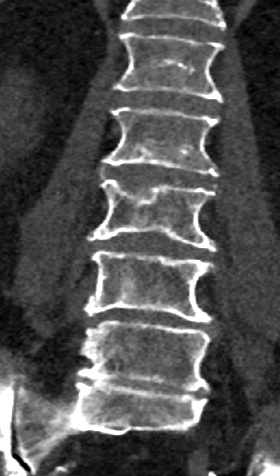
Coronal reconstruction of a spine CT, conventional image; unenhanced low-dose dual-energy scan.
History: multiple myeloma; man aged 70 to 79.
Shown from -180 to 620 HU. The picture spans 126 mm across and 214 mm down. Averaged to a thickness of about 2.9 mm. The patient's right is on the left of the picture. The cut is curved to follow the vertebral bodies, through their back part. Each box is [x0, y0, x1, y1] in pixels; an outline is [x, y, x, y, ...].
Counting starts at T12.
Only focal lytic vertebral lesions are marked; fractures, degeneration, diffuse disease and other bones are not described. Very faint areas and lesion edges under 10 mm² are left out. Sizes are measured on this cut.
Vertebrae in view: T12 to L5.
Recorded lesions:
14 by 8 mm focal osteolytic lesion, outline [121, 200, 128, 205, 128, 210, 126, 212, 127, 223, 110, 227, 112, 222, 111, 216]. Focal osteolytic lesion, 16 by 10 mm, outline [170, 268, 173, 268, 179, 273, 184, 281, 188, 292, 186, 299, 179, 301, 168, 299, 168, 283, 164, 279, 163, 273].
Total: two focal osteolytic lesions. The largest measures 16 by 10 mm.